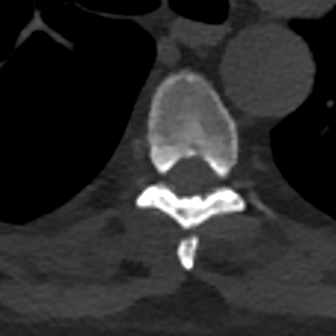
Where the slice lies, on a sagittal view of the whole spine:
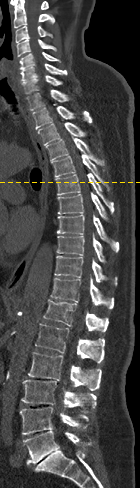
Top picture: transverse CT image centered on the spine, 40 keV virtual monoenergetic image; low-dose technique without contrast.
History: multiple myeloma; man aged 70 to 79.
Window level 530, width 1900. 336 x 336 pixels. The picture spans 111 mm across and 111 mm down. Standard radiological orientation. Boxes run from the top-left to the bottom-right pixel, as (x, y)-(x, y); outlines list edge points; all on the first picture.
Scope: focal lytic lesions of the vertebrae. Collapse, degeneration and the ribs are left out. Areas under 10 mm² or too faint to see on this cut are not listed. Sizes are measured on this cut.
The slice cuts parts of T5 and T6.
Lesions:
No lytic lesion is recorded on this cut.